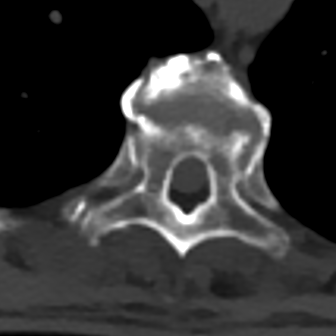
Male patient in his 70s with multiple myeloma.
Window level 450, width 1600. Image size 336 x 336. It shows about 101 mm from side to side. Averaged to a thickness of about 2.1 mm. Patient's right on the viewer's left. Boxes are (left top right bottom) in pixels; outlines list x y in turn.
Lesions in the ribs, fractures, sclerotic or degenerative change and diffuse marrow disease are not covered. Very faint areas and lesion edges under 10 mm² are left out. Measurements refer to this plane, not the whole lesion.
Axial CT of the spine, zoomed in, 40 keV virtual monoenergetic image; low-dose, no contrast.
Thoracic spine.
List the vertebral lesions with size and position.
No focal lytic lesion is marked on this image.